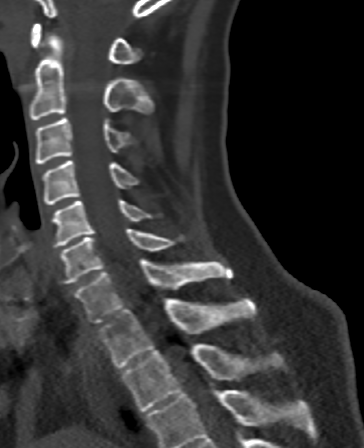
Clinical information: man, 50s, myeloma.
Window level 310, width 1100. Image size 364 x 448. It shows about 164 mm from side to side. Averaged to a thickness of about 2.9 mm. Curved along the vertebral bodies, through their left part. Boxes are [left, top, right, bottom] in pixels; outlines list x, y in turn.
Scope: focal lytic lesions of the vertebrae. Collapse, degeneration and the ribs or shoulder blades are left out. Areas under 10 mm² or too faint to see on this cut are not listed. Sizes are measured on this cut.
Spine CT, sagittal reformat, conventional image; low-dose, no contrast.
The image shows C1 to T4.
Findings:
Osteolytic lesion, 7 x 4 mm, at [120, 94, 134, 103]. 11 x 9 mm osteolytic lesion, at [106, 317, 128, 337].
Summary: two osteolytic lesions. Largest: 11 x 9 mm.